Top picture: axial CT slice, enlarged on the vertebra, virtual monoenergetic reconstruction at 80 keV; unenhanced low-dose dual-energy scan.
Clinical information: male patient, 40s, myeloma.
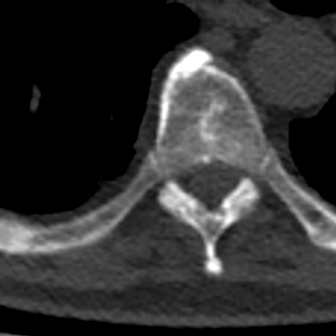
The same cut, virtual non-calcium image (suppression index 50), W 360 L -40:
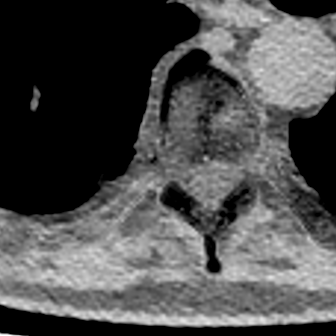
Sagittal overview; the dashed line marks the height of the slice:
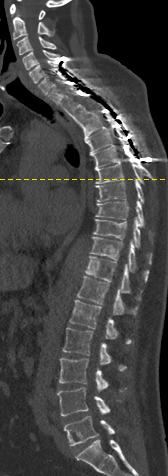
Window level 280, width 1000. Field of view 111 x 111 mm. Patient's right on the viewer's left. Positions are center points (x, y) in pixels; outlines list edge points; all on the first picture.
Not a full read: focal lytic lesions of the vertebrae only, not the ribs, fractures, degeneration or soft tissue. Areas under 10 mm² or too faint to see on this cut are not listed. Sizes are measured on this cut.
Levels in the slice: T6 and T7.
Spine lesions on this image:
No lytic lesion was outlined on this cut.